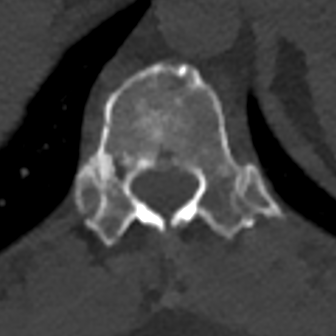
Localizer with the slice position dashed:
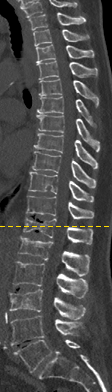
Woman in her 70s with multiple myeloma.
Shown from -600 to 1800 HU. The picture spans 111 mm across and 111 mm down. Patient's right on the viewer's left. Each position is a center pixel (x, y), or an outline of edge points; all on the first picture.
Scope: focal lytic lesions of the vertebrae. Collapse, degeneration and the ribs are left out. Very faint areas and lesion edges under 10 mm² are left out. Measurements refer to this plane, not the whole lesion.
First image: transverse CT image centered on the spine, monoenergetic 40 keV image; low-dose technique without contrast.
The slice passes through T12.
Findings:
16 x 11 mm lytic lesion, at center (220, 200).
Summary: one lytic lesion.